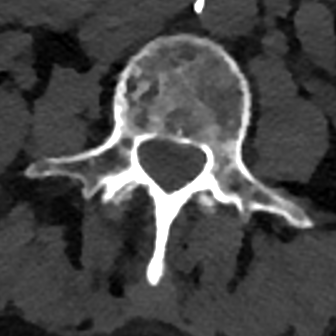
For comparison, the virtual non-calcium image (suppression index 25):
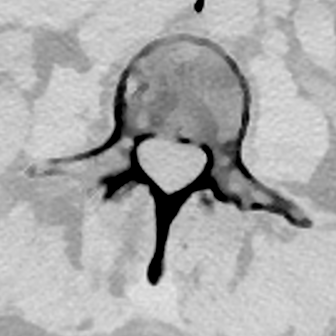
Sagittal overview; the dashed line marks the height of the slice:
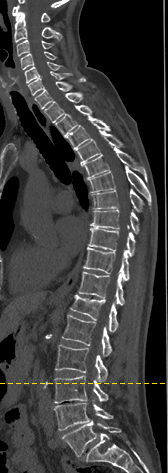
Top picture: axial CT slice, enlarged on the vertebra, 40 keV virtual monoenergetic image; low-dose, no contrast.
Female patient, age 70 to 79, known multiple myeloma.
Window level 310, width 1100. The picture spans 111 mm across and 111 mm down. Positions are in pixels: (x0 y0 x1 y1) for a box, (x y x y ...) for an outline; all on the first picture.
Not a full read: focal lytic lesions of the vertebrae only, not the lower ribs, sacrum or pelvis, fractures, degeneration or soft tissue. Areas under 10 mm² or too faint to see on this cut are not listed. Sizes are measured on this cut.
This is L3.
L3 lies at (27 36 310 279).
Recorded lesions:
8 by 4 mm focal osteolytic lesion, seen as 3 separate areas, of which the first was measured, (139 82 158 102), (134 107 148 127) and (127 76 138 96). Focal osteolytic lesion, 12 by 9 mm, at (164 108 200 136). Focal osteolytic lesion, 7 by 5 mm, at (179 44 198 60).
In all, three focal osteolytic lesions on this image. The largest measures 12 by 9 mm.